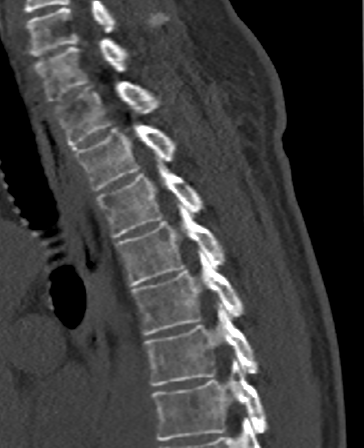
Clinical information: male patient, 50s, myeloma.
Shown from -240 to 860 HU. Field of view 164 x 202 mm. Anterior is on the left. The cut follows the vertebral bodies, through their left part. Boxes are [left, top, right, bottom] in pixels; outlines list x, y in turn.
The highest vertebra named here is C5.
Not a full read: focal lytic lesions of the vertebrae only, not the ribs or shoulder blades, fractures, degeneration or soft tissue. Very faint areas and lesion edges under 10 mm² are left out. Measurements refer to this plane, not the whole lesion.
Sagittal reconstruction of a spine CT, conventional reconstruction; low-dose technique without contrast.
Levels shown: C5 to T8.
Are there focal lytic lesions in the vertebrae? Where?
- 10 mm osteolytic lesion, at [51, 21, 72, 37].
- 7 mm osteolytic lesion, at [77, 53, 82, 68].
- 10 mm osteolytic lesion, in 2 parts (size of the first), [73, 103, 87, 120] and [67, 104, 75, 112].
- 11 mm osteolytic lesion, at [103, 194, 125, 208].
- 5 mm osteolytic lesion, at [159, 229, 167, 239].
- 10 mm osteolytic lesion, at [146, 305, 160, 324].
- 6 mm osteolytic lesion, at [190, 396, 197, 408].